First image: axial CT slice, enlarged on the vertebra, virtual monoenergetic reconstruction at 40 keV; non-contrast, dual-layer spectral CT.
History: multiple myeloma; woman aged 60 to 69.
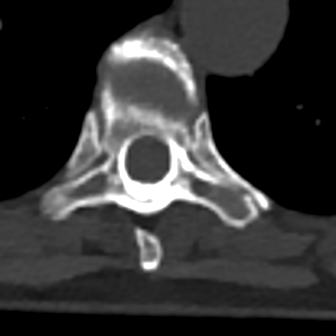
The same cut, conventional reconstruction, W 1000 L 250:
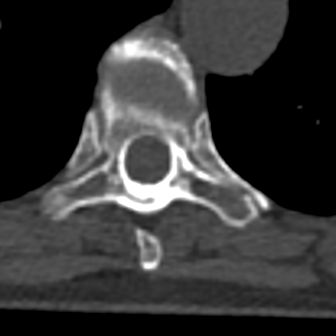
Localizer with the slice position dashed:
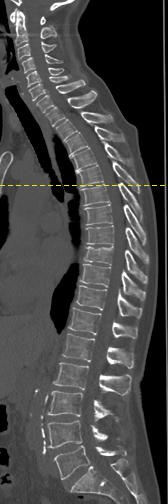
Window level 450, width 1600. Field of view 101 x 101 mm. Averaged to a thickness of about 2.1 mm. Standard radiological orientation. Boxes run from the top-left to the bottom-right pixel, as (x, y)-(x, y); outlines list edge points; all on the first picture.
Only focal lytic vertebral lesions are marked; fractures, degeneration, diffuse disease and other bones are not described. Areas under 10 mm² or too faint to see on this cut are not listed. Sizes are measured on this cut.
The slice cuts parts of T5 and T6.
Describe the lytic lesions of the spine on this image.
No lytic lesion was outlined on this cut.